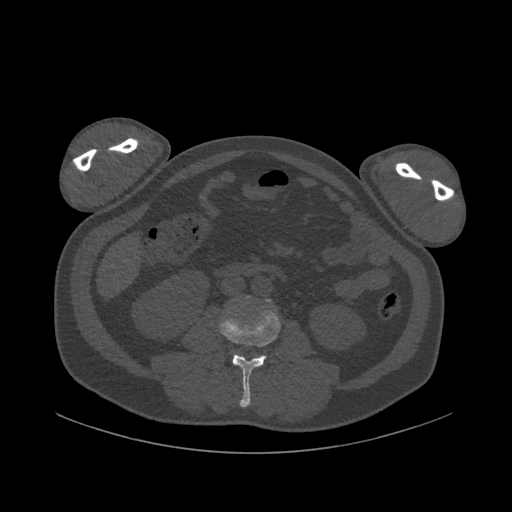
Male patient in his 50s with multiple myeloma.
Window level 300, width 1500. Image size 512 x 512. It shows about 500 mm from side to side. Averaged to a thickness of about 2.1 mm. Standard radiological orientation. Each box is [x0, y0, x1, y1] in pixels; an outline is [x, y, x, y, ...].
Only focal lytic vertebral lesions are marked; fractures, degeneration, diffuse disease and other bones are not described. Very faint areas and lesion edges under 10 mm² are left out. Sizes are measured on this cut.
CT, axial slice, full field of view, standard (polyenergetic) image; low-dose, no contrast.
Region: lumbar spine.
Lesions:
No lytic lesion was outlined on this cut.